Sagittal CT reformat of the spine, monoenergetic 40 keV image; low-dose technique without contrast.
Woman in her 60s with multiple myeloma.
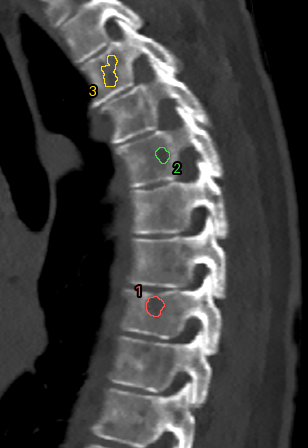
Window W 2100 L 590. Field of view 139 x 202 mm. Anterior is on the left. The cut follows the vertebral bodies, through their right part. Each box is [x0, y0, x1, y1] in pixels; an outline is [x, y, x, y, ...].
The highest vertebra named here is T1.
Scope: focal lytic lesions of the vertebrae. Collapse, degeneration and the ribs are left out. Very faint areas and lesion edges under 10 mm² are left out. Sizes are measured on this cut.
The image shows T1 to T10.
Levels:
T1: [41, 0, 70, 25]
T2: [61, 0, 140, 61]
T3: [83, 21, 177, 105]
T4: [102, 62, 205, 142]
T5: [117, 108, 222, 187]
T6: [132, 162, 226, 236]
T7: [130, 217, 224, 297]
T8: [121, 276, 220, 353]
T9: [110, 333, 211, 405]
T10: [93, 384, 194, 447]
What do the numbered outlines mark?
1. 8 mm osteolytic lesion, at [147, 297, 163, 315].
2. 7 mm osteolytic lesion, at [156, 148, 168, 162].
3. 14 mm osteolytic lesion, at [102, 56, 116, 85].